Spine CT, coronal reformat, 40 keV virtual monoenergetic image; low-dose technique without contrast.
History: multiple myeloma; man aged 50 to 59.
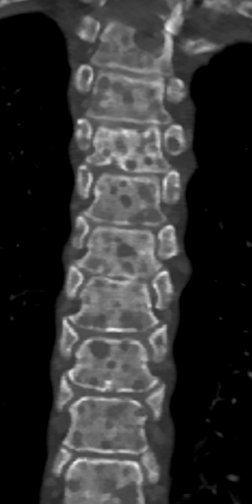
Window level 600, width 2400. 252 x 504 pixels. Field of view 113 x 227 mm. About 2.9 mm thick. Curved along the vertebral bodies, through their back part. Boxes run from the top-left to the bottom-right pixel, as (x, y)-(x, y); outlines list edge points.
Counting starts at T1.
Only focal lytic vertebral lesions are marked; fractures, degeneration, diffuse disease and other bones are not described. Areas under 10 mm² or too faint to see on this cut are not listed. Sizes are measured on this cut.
The image shows T1 to T10.
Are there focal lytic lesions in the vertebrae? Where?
Partly visible osteolytic lesion, outline (58, 0) (82, 0) (85, 3) (98, 0) (100, 7) (106, 0) (166, 0) (170, 11) (158, 15) (164, 24) (159, 35) (164, 41) (156, 49) (161, 54) (154, 57) (147, 50) (139, 50) (134, 41) (136, 29) (118, 19) (108, 20) (100, 32) (99, 21) (85, 14) (77, 26) (77, 34) (65, 31) (57, 20) (52, 19) (53, 15) (62, 12) (56, 5). 11 by 6 mm osteolytic lesion, seen as 2 separate areas, of which the first was measured, (98, 77)-(122, 90) and (93, 91)-(103, 103). Osteolytic lesion, 5 by 3 mm, seen as 2 separate areas, of which the first was measured, (150, 102)-(159, 109) and (147, 89)-(154, 97). Osteolytic lesion, 9 by 4 mm, at (136, 139)-(153, 152). Osteolytic lesion, 8 by 5 mm, at (139, 187)-(152, 200). 9 by 6 mm osteolytic lesion, at (141, 209)-(159, 221). Osteolytic lesion, 8 by 5 mm, seen as 3 separate areas, of which the first was measured, (119, 245)-(133, 255), (122, 262)-(133, 270) and (106, 237)-(120, 241). Osteolytic lesion, 14 by 6 mm, at (76, 315)-(105, 327). Osteolytic lesion, 11 by 5 mm, at (121, 314)-(142, 330). 9 by 7 mm osteolytic lesion, at (89, 342)-(109, 358). 4 by 3 mm osteolytic lesion, at (121, 342)-(128, 351). 5 by 3 mm osteolytic lesion, at (132, 381)-(143, 388). Osteolytic lesion, 6 by 4 mm, at (72, 432)-(81, 445). Osteolytic lesion, 10 by 6 mm, seen as 2 separate areas, of which the first was measured, (106, 402)-(126, 418) and (136, 409)-(146, 415). 6 by 5 mm osteolytic lesion, at (67, 481)-(79, 491). Partly visible osteolytic lesion, at (104, 480)-(137, 503).
In all, 16 osteolytic lesions on this image.